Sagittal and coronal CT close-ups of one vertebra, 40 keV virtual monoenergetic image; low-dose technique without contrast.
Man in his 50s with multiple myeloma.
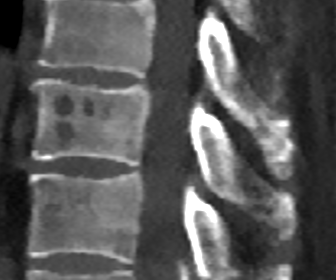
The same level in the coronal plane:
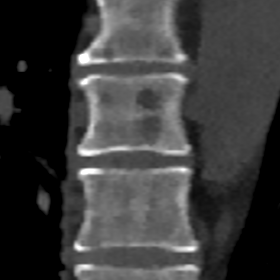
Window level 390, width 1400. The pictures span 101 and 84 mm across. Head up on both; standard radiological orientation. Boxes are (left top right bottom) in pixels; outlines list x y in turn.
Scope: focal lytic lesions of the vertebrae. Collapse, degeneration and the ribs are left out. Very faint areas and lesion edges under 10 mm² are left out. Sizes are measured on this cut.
Thoracic spine.
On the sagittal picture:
- 7 x 6 mm focal lytic lesion, at (55 94 73 116).
- 8 x 5 mm focal lytic lesion, at (56 121 73 147).
- 6 x 3 mm focal lytic lesion, at (82 97 93 115).
- 8 x 7 mm focal lytic lesion, at (38 204 63 227).
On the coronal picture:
8 x 6 mm focal lytic lesion, at (136 88 160 111).
8 x 7 mm focal lytic lesion, at (136 115 161 139).
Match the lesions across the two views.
The lesion at (55 94 73 116) (sagittal) is the one at (136 88 160 111) (coronal): 6 mm front to back, 7 mm side to side, 7 mm tall.
The lesion at (56 121 73 147) (sagittal) is the one at (136 115 161 139) (coronal): 5 mm front to back, 8 mm side to side, 8 mm tall.